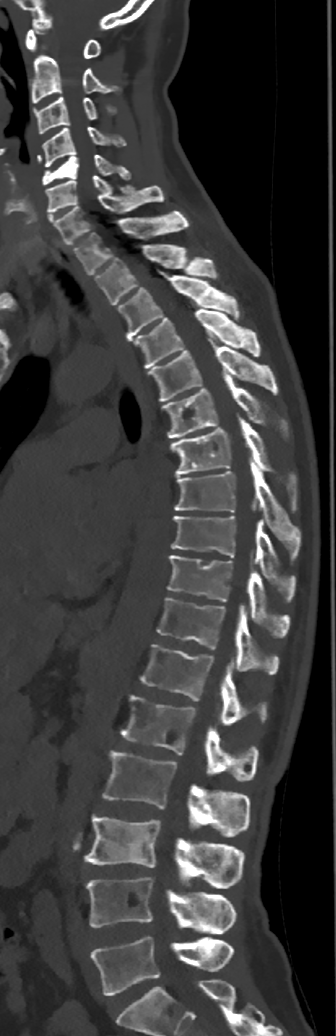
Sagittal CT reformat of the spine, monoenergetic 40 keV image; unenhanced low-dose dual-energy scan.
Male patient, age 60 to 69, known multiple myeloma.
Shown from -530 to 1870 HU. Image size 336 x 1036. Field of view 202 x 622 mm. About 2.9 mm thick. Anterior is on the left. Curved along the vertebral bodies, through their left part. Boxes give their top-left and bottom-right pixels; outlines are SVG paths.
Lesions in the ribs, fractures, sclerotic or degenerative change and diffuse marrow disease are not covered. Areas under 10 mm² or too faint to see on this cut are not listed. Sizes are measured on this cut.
The image shows C1 to L5.
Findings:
| Label | Size on this cut | Position |
|---|---|---|
| focal osteolytic lesion | 6 x 5 mm | x1=52 y1=107 x2=59 y2=116 |
| focal osteolytic lesion | 6 x 2 mm | x1=48 y1=145 x2=51 y2=154 |
| focal osteolytic lesion | 6 x 4 mm | x1=55 y1=137 x2=62 y2=144 |
| focal osteolytic lesion | 9 x 7 mm | x1=182 y1=408 x2=194 y2=419 |
| focal osteolytic lesion | 5 x 3 mm | x1=213 y1=442 x2=217 y2=449 |
| focal osteolytic lesion | 6 x 4 mm | x1=158 y1=653 x2=164 y2=660 |
| focal osteolytic lesion | 6 x 5 mm | x1=136 y1=720 x2=145 y2=727 |
| focal osteolytic lesion | 10 x 7 mm | x1=166 y1=729 x2=177 y2=744 |
| focal osteolytic lesion | 6 x 5 mm | x1=226 y1=869 x2=233 y2=877 |
| focal osteolytic lesion | 10 x 7 mm | x1=127 y1=892 x2=139 y2=907 |